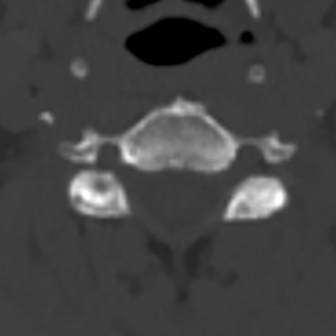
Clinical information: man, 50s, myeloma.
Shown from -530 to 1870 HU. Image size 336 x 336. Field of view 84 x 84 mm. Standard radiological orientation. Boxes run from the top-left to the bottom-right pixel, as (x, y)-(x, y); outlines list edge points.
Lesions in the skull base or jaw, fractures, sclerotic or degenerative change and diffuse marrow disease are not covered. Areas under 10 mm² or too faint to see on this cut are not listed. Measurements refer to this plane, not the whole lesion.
Spine CT, axial close-up, 40 keV virtual monoenergetic image; unenhanced low-dose dual-energy scan.
Region: cervical spine.
Lesions:
No focal lytic lesion is marked on this image.